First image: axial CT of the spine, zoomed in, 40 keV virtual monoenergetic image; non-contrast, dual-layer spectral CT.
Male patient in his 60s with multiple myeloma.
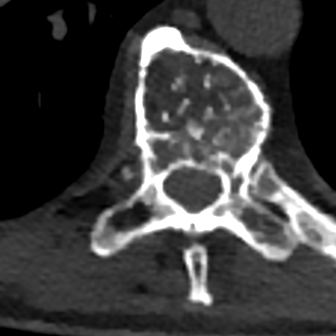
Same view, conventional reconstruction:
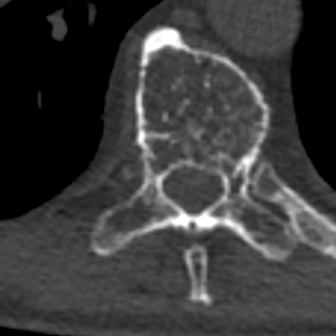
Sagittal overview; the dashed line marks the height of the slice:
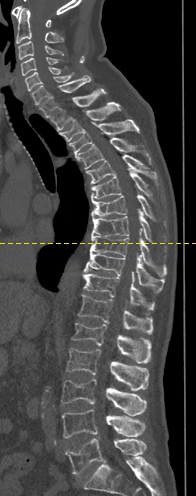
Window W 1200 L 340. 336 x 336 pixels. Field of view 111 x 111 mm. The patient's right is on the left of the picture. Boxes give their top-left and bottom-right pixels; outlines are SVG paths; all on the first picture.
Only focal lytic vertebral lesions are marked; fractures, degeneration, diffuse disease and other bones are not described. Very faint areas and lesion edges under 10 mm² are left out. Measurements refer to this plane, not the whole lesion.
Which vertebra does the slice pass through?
Levels in the slice: T8 and T9.
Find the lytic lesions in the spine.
- 43 by 28 mm osteolytic lesion, in 3 parts (size of the first), outline M166 49L189 54L197 63L207 60L240 77L241 85L231 94L247 93L249 106H231L218 94L229 122L259 112L250 126L238 128L239 135L247 138L238 156H231L228 124L207 142L203 121L188 118L181 130L151 126L145 117V79L148 67Z, x1=154 y1=140 x2=182 y2=169 and x1=189 y1=137 x2=203 y2=162.